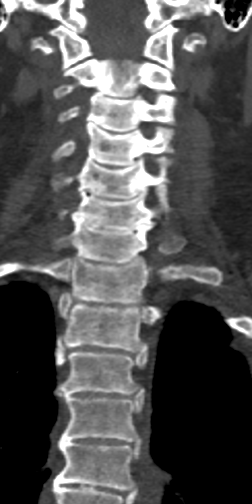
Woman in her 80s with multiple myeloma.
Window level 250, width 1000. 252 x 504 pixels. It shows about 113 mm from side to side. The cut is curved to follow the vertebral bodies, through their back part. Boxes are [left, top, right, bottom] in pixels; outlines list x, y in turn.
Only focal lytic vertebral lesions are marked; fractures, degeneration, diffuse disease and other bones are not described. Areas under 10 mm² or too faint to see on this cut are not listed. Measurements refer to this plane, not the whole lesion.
Coronal reconstruction of a spine CT, standard (polyenergetic) image; non-contrast, dual-layer spectral CT.
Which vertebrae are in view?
The image shows C1 to T6.
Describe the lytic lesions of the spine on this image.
No lytic lesion is recorded on this cut.